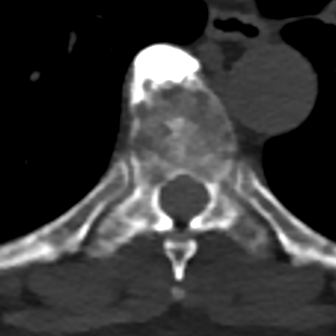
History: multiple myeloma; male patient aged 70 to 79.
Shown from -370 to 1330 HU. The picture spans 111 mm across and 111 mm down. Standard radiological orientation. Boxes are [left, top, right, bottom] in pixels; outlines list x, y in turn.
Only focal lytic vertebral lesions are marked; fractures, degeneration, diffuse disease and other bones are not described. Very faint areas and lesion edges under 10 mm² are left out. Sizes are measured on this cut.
Spine CT, axial close-up, 40 keV virtual monoenergetic image; low-dose technique without contrast.
The slice lies in the thoracic spine.
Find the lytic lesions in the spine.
9 by 7 mm lytic lesion, at [128, 131, 151, 159]. Lytic lesion, 6 by 4 mm, at [134, 104, 151, 117]. Lytic lesion, 6 by 5 mm, at [193, 92, 207, 110].
In all, three lytic lesions on this image. The largest measures 9 by 7 mm.